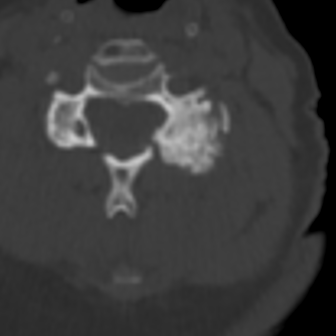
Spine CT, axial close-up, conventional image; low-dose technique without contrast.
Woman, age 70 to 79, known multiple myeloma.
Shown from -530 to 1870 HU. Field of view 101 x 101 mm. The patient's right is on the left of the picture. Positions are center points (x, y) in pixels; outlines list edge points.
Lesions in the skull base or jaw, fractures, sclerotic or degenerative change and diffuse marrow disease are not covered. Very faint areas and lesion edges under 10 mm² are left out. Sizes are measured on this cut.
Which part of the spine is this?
The slice lies in the cervical spine.
The slice cuts parts of C3, C4 and C5.
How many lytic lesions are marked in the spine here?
No lytic lesion was outlined on this cut.